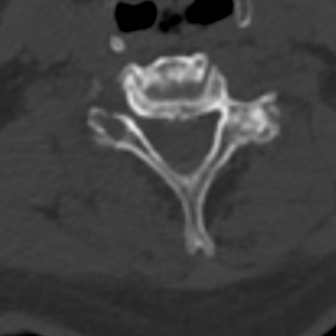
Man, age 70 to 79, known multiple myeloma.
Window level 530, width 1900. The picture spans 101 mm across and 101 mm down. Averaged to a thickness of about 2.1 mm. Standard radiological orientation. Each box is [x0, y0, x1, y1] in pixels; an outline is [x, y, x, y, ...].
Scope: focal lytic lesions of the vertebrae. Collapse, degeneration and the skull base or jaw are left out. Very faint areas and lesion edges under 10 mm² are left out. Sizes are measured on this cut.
Axial CT of the spine, zoomed in, conventional image; non-contrast, dual-layer spectral CT.
Cervical spine.
The vertebra's cross-section is at [88, 70, 279, 254].
Recorded lesions:
[{"label": "focal osteolytic lesion", "size": "5 x 3 mm", "location": "[104, 119, 118, 130]"}]